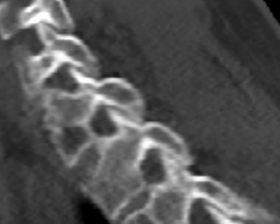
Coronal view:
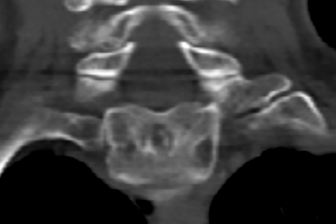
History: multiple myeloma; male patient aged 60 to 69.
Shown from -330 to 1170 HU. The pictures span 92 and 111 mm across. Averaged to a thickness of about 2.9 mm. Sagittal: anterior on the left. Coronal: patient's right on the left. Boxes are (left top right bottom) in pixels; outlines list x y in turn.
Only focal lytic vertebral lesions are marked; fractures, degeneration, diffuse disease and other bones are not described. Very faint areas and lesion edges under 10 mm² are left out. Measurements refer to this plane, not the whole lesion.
Sagittal and coronal CT close-ups of one vertebra, conventional reconstruction; low-dose, no contrast.
Cervical and thoracic spine.
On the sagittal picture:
8 x 7 mm lytic lesion, at (63 127 85 150).
Partly shown lytic lesion, at (137 215 150 223).
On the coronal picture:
- 7 x 4 mm lytic lesion, at (148 124 161 143).
- 8 x 5 mm lytic lesion, at (198 139 212 164).
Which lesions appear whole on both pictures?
The lesion at (63 127 85 150) (sagittal) is the one at (198 139 212 164) (coronal).